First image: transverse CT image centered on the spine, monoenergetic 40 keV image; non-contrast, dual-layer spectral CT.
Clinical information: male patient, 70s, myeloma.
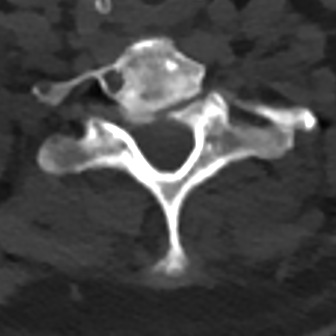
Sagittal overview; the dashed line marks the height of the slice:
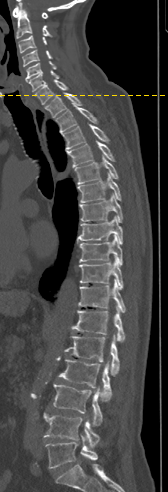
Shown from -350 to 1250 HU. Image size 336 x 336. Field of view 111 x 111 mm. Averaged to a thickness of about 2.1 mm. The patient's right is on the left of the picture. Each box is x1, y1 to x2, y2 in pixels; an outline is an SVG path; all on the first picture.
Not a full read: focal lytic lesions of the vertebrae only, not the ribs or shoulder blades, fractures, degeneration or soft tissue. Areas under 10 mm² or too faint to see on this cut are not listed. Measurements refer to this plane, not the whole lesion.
The slice cuts parts of C7 and T1.
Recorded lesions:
- Lytic lesion, 0.7 x 0.5 cm, at x1=105 y1=70 x2=121 y2=90.